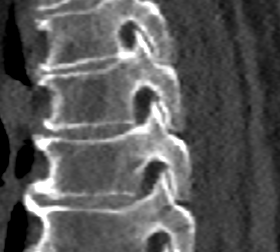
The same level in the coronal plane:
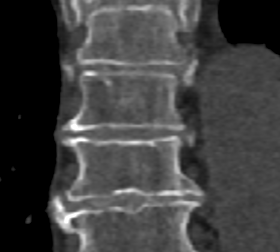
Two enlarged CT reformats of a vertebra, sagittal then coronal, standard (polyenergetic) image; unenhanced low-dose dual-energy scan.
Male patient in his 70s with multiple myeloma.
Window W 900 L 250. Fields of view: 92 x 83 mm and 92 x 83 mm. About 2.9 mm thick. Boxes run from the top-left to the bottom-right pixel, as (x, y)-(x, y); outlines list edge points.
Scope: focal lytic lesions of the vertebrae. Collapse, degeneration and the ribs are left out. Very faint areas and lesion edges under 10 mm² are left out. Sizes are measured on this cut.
Thoracic spine.
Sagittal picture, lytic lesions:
14 x 8 mm osteolytic lesion, at (82, 78)-(105, 119).
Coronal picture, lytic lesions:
14 x 6 mm osteolytic lesion, at (89, 79)-(108, 121).
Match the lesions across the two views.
Sagittal (82, 78)-(105, 119) matches coronal (89, 79)-(108, 121); AP 8 mm, transverse 6 mm, craniocaudal 14 mm.